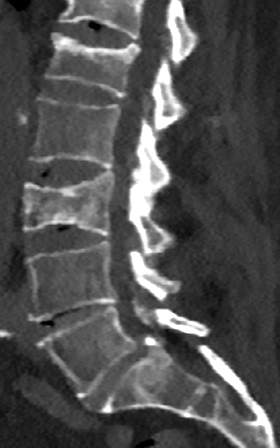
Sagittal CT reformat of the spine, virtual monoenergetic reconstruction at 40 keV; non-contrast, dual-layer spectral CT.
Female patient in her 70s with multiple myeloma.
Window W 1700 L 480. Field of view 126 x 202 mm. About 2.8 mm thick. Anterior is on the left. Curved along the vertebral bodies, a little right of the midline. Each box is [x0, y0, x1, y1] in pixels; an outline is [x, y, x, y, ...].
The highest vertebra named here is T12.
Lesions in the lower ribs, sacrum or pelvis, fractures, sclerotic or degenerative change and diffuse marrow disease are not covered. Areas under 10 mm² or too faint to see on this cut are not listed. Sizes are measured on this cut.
The image shows T12 to L5.
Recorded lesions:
[{"label": "lytic lesion", "size": "6 x 2 mm", "location": "[31, 213, 36, 225]"},
{"label": "lytic lesion", "size": "9 x 7 mm", "location": "in 2 parts (size of the first), [88, 260, 104, 279] and [82, 286, 95, 298]"},
{"label": "lytic lesion", "size": "6 x 4 mm", "location": "[53, 344, 63, 356]"},
{"label": "lytic lesion", "size": "6 x 4 mm", "location": "[111, 333, 120, 344]"}]